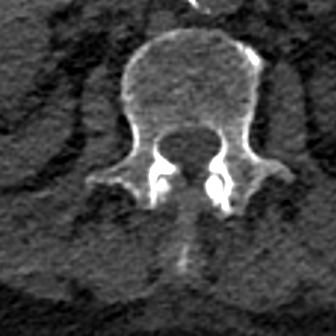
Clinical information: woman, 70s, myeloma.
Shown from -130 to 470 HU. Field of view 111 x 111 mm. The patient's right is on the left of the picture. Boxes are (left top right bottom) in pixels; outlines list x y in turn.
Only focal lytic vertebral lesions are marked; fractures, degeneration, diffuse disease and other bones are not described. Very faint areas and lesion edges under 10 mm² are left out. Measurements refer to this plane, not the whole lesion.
Axial CT slice, enlarged on the vertebra, conventional image; non-contrast, dual-layer spectral CT.
Lumbar spine.
The vertebra's cross-section is at (86 29 289 211).
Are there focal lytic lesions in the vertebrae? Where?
| Finding | Size | Location |
|---|---|---|
| osteolytic lesion | 10 x 4 mm | outline (145 154 152 160 144 166 144 180 137 184 133 180 133 175 136 172 139 158) |